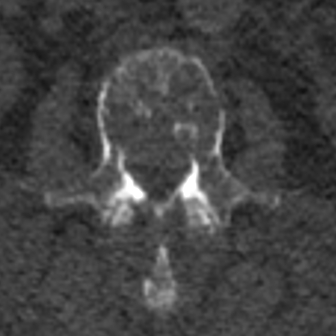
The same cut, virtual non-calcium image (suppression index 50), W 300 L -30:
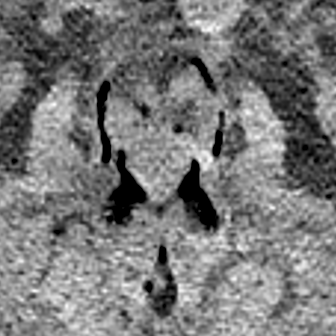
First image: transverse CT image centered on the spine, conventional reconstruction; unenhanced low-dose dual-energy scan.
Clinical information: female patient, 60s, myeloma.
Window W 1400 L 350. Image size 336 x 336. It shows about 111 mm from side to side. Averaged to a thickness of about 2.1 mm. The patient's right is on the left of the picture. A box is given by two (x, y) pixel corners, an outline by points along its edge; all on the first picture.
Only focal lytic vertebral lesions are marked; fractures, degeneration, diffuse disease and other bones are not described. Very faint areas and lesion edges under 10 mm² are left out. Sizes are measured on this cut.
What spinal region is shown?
Lumbar spine.
The slice cuts parts of L1 and L2.
The vertebra's cross-section is at (45, 47)-(277, 226).
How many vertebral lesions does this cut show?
One osteolytic lesion.
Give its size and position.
Osteolytic lesion, 3.9 x 3.0 cm, outline (187, 68) (194, 69) (201, 87) (218, 101) (218, 127) (206, 160) (192, 152) (159, 146) (131, 149) (113, 145) (104, 128) (107, 104) (111, 100) (125, 103) (138, 116) (148, 118) (151, 107) (137, 96) (136, 82) (165, 96) (172, 77) (181, 82) (189, 78); attenuation near 40 HU.